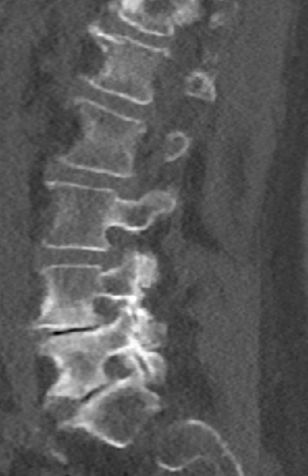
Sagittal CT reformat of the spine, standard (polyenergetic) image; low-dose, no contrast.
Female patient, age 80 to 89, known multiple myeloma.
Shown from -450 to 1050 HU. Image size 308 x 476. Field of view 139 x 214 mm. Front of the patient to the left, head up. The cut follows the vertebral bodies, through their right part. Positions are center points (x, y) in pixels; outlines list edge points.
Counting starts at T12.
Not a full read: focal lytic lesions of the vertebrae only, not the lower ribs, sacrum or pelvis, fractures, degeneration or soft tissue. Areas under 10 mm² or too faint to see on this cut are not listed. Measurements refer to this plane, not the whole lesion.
Vertebrae in view: T12 to L5.
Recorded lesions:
No lytic lesion is recorded on this cut.